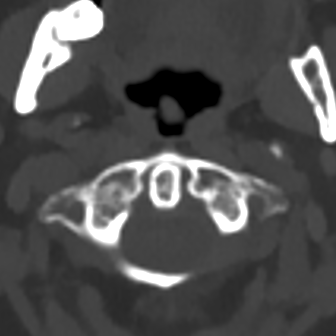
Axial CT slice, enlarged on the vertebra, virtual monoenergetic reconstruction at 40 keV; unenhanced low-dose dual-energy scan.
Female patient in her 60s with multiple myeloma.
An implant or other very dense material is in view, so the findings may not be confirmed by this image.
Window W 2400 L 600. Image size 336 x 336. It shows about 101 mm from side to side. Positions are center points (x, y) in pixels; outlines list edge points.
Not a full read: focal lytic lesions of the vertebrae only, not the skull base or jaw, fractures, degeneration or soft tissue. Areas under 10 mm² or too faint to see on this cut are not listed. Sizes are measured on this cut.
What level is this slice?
Levels in the slice: C1 and C2.
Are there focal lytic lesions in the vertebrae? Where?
No lytic lesion was outlined on this cut.